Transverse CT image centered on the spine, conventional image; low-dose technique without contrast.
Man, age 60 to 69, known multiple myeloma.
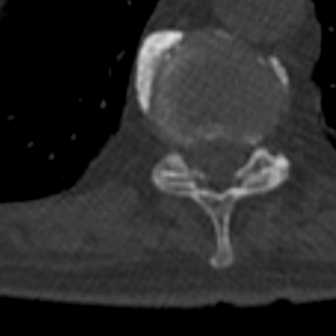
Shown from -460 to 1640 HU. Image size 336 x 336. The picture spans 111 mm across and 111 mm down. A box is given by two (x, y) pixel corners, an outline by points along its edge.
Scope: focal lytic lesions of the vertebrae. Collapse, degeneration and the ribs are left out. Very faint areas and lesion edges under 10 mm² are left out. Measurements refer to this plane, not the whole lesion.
Thoracic spine.
Levels in the slice: T10 and T11.
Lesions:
No lytic lesion is recorded on this cut.